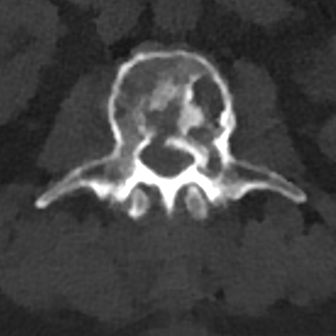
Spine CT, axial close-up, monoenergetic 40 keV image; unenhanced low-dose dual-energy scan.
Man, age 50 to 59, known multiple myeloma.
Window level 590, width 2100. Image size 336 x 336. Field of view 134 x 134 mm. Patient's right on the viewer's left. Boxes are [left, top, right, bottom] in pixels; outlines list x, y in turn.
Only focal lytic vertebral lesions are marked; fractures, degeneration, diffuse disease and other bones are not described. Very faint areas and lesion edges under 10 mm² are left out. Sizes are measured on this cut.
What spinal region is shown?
Lumbar spine.
Vertebra: [36, 50, 305, 212].
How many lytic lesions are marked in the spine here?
Five focal osteolytic lesions.
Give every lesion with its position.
6 x 4 mm focal osteolytic lesion, at [116, 105, 125, 117].
7 x 4 mm focal osteolytic lesion, at [121, 79, 136, 95].
21 x 11 mm focal osteolytic lesion, in 3 parts (size of the first), [194, 77, 222, 127], [145, 99, 179, 139] and [189, 126, 210, 144].
7 x 5 mm focal osteolytic lesion, at [207, 156, 220, 173].
13 x 4 mm focal osteolytic lesion, at [236, 167, 266, 178].